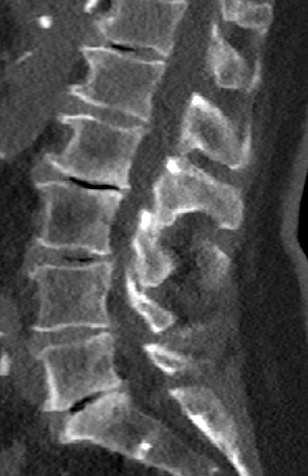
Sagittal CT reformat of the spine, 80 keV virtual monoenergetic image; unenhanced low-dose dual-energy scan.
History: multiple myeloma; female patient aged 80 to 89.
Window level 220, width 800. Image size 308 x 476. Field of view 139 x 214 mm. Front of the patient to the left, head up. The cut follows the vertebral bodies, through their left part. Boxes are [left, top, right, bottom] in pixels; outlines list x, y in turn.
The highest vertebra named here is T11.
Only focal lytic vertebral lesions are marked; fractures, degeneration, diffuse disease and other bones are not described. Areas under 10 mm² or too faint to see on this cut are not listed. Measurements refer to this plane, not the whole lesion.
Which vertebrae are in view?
Vertebrae in view: T11 to L5.
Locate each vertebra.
T11: [219, 0, 272, 28]; T12: [95, 0, 258, 91]; L1: [69, 47, 249, 168]; L2: [46, 115, 243, 230]; L3: [36, 182, 228, 287]; L4: [30, 262, 191, 334]; L5: [37, 332, 207, 410]
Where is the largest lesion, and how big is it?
16 by 6 mm focal osteolytic lesion, at [80, 142, 114, 155].
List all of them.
16 by 6 mm focal osteolytic lesion, at [80, 142, 114, 155].
12 by 8 mm focal osteolytic lesion, at [53, 206, 76, 224].
6 by 4 mm focal osteolytic lesion, at [46, 271, 54, 282].